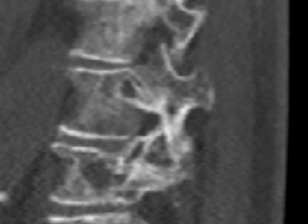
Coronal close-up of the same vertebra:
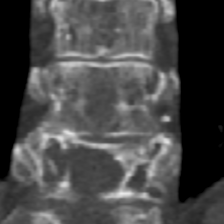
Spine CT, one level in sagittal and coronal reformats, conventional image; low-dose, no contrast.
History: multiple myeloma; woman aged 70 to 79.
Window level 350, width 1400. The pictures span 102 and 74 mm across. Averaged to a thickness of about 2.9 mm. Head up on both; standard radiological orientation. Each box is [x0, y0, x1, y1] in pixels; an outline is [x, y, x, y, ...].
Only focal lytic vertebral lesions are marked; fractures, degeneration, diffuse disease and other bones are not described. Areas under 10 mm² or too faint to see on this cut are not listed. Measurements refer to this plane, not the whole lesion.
Region: thoracic spine.
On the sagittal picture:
6 by 4 mm lytic lesion, at [102, 77, 113, 94]. Lytic lesion, 6 by 4 mm, at [123, 80, 134, 97]. 13 by 9 mm lytic lesion, at [80, 158, 117, 189].
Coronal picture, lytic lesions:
Lytic lesion, 6 by 3 mm, at [69, 25, 77, 42]. Lytic lesion, 7 by 4 mm, at [145, 75, 157, 93]. 14 by 6 mm lytic lesion, in 2 parts (size of the first), [43, 144, 62, 184] and [128, 168, 145, 191].
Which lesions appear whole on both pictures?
Sagittal [123, 80, 134, 97] matches coronal [145, 75, 157, 93]; AP 4 mm, transverse 4 mm, craniocaudal 6 mm.